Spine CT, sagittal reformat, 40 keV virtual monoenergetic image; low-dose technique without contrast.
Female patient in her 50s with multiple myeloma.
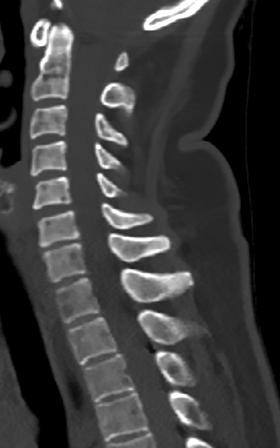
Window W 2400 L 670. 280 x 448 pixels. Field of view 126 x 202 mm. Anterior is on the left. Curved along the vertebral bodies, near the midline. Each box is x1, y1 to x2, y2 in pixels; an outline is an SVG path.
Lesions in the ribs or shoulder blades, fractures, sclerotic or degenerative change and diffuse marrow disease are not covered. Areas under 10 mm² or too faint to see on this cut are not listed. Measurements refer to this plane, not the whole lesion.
Levels shown: C1 to T5.
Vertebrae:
C1: x1=30 y1=20 x2=127 y2=70
C2: x1=30 y1=24 x2=134 y2=112
C3: x1=28 y1=105 x2=127 y2=145
C4: x1=30 y1=141 x2=121 y2=176
C5: x1=32 y1=173 x2=120 y2=209
C6: x1=38 y1=204 x2=152 y2=247
C7: x1=45 y1=233 x2=170 y2=280
T1: x1=56 y1=268 x2=193 y2=323
T2: x1=67 y1=311 x2=185 y2=363
T3: x1=84 y1=351 x2=193 y2=401
T4: x1=96 y1=392 x2=207 y2=440
T5: x1=108 y1=434 x2=212 y2=447
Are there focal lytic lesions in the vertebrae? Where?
Lytic lesion, 0.6 x 0.3 cm, at x1=45 y1=74 x2=57 y2=80. 0.6 x 0.4 cm lytic lesion, at x1=62 y1=305 x2=72 y2=316. Lytic lesion, 0.6 x 0.3 cm, at x1=190 y1=408 x2=197 y2=420.
Total: three lytic lesions.